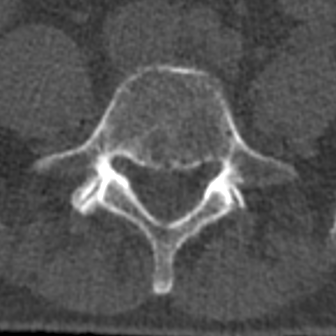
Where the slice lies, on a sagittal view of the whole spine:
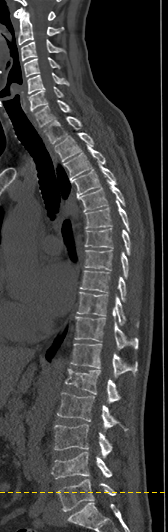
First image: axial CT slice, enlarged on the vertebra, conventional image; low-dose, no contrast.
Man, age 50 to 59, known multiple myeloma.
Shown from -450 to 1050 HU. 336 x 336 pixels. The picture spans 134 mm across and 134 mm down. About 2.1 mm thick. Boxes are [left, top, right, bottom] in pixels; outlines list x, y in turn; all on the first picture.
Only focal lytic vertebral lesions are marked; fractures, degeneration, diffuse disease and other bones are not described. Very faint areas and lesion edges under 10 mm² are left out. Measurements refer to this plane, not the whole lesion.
The slice passes through L5.
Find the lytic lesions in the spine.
[{"label": "lytic lesion", "size": "11 by 4 mm", "location": "[61, 155, 87, 165]"},
{"label": "lytic lesion", "size": "8 by 6 mm", "location": "[130, 77, 146, 93]"},
{"label": "lytic lesion", "size": "13 by 9 mm", "location": "[144, 129, 166, 160]"},
{"label": "lytic lesion", "size": "20 by 16 mm", "location": "[179, 109, 219, 159]"}]